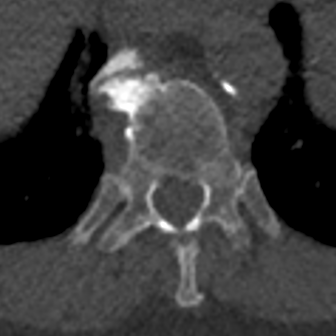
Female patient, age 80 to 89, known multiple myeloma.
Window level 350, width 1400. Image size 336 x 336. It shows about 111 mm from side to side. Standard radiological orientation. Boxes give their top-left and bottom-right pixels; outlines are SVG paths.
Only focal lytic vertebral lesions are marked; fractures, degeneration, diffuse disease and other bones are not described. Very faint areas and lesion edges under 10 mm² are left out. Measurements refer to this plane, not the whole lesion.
Axial CT slice, enlarged on the vertebra, conventional image; low-dose technique without contrast.
Thoracic spine.
The slice cuts parts of T10 and T11.
The vertebra's cross-section is at x1=93 y1=52 x2=248 y2=252.
Findings:
No focal lytic lesion is marked on this image.